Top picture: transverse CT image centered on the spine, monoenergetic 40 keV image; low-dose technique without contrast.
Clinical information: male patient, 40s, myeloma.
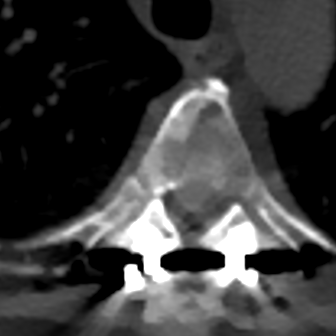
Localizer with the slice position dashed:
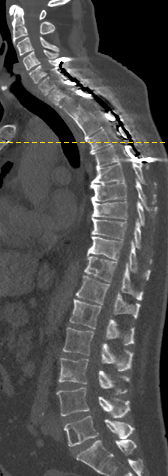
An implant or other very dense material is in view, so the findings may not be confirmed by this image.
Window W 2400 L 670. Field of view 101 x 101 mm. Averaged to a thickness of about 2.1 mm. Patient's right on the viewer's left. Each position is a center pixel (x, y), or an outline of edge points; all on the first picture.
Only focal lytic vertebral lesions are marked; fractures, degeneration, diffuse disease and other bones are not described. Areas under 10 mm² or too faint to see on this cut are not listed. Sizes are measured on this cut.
Levels in the slice: T4 and T5.
Lesions:
- 0.8 x 0.4 cm focal osteolytic lesion, at center (210, 112).